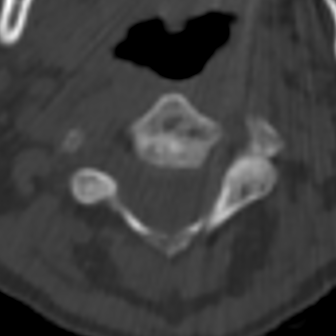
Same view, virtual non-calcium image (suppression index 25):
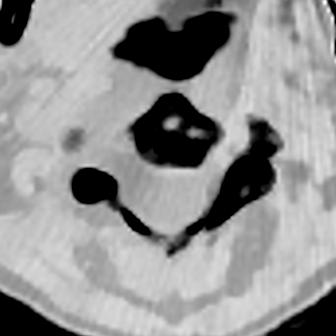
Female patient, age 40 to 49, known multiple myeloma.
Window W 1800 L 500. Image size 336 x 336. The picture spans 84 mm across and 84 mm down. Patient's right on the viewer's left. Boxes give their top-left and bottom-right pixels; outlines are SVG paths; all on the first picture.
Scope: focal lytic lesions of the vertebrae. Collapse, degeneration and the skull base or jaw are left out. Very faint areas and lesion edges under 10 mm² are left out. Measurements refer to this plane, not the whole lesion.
First image: spine CT, axial close-up, conventional reconstruction; low-dose, no contrast.
Levels in the slice: C2 and C3.
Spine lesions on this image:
No focal lytic lesion is marked on this image.